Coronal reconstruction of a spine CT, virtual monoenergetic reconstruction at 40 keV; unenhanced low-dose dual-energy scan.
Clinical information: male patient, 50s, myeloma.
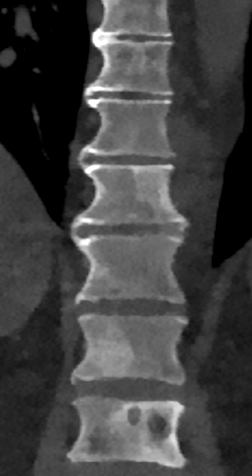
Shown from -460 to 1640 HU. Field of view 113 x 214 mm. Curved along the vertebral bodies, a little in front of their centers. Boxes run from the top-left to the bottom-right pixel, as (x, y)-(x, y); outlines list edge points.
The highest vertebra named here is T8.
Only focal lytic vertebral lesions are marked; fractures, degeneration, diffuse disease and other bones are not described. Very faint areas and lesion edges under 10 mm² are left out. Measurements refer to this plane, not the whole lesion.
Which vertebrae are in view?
Levels shown: T8 to L2.
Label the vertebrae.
T8: (93, 0)-(170, 38); T9: (86, 38)-(172, 94); T10: (80, 99)-(172, 155); T11: (72, 164)-(185, 227); T12: (73, 235)-(184, 302); L1: (71, 314)-(187, 383); L2: (67, 397)-(185, 466)
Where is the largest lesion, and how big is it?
Focal osteolytic lesion, 14 by 9 mm, outline (95, 426) (98, 426) (98, 436) (105, 439) (105, 447) (109, 449) (109, 452) (102, 452) (100, 450) (97, 452) (90, 452) (91, 442) (89, 438) (91, 436) (97, 436) (93, 430).
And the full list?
Focal osteolytic lesion, 8 by 5 mm, seen as 2 separate areas, of which the first was measured, (119, 48)-(134, 58) and (146, 50)-(157, 61).
Focal osteolytic lesion, 14 by 9 mm, outline (95, 426) (98, 426) (98, 436) (105, 439) (105, 447) (109, 449) (109, 452) (102, 452) (100, 450) (97, 452) (90, 452) (91, 442) (89, 438) (91, 436) (97, 436) (93, 430).
Focal osteolytic lesion, 9 by 6 mm, at (128, 406)-(140, 424).
Focal osteolytic lesion, 12 by 9 mm, at (147, 414)-(166, 439).